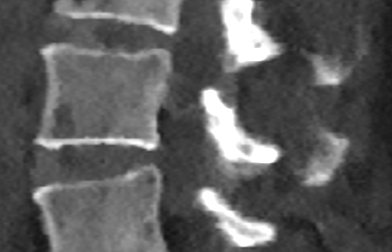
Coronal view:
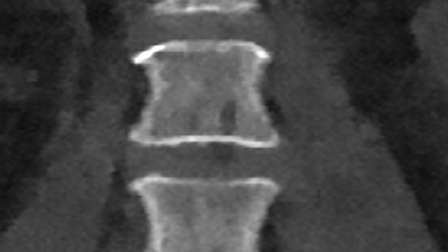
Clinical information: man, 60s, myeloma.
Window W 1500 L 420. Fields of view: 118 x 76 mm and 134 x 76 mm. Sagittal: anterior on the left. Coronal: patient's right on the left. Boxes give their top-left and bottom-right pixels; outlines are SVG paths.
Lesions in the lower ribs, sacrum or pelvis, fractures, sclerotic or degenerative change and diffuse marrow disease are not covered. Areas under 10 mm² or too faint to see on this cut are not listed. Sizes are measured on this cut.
Sagittal and coronal CT close-ups of one vertebra, virtual monoenergetic reconstruction at 40 keV; non-contrast, dual-layer spectral CT.
Lumbar spine.
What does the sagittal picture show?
Osteolytic lesion, 1.1 x 0.6 cm, at x1=53 y1=105 x2=74 y2=138.
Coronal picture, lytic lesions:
- Osteolytic lesion, 1.0 x 0.5 cm, at x1=219 y1=101 x2=235 y2=134.
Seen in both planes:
The lesion at x1=53 y1=105 x2=74 y2=138 (sagittal) is the one at x1=219 y1=101 x2=235 y2=134 (coronal): 6 mm front to back, 5 mm side to side, 10 mm tall.